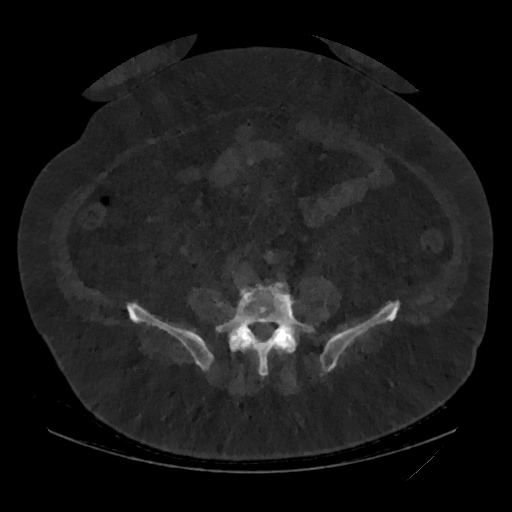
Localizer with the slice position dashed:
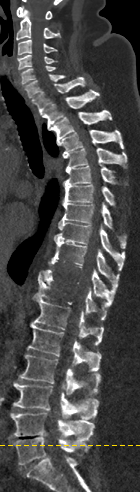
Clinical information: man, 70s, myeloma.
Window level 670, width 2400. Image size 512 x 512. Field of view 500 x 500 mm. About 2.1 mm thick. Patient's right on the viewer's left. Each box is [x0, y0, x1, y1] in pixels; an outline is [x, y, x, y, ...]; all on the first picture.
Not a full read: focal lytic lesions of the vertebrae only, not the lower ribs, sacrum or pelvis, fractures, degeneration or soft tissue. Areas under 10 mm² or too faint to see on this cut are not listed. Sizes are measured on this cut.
First image: axial CT slice of the trunk, virtual monoenergetic reconstruction at 40 keV; unenhanced low-dose dual-energy scan.
The slice cuts parts of L4 and L5.
Vertebra: [216, 283, 313, 375].
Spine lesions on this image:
No lytic lesion was outlined on this cut.